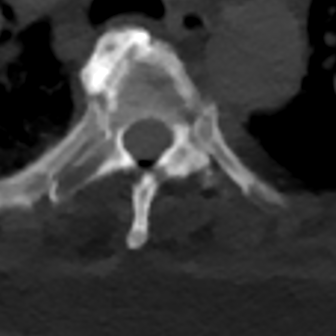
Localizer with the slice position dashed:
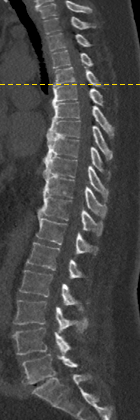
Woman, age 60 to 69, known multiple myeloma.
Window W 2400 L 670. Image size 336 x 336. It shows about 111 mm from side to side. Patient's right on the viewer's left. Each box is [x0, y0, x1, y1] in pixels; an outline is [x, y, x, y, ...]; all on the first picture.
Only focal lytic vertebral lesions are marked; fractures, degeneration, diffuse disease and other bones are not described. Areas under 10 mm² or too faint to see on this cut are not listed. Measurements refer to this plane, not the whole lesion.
Top picture: transverse CT image centered on the spine, monoenergetic 40 keV image; low-dose technique without contrast.
The slice cuts parts of T4 and T5.
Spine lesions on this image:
No lytic lesion is recorded on this cut.